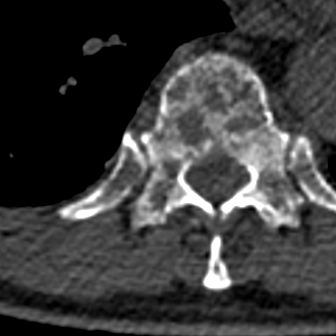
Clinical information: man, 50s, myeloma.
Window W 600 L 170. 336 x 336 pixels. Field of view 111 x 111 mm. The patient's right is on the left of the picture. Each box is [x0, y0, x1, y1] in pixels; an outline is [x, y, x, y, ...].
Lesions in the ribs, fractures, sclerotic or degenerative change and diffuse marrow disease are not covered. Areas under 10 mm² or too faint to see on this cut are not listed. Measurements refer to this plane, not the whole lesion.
Axial CT of the spine, zoomed in, standard (polyenergetic) image; low-dose technique without contrast.
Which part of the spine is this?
Region: thoracic spine.
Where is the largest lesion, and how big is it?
18 mm lytic lesion, outline [243, 82, 249, 85, 252, 92, 255, 92, 262, 106, 261, 115, 265, 119, 254, 128, 244, 128, 238, 133, 227, 131, 224, 126, 229, 121, 244, 115, 249, 118, 253, 116, 252, 98, 238, 100, 231, 104, 231, 89, 235, 92, 240, 90].
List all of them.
5 mm lytic lesion, at [153, 194, 166, 207].
7 mm lytic lesion, at [164, 160, 179, 178].
13 mm lytic lesion, in 3 parts (size of the first), [175, 110, 210, 145], [206, 82, 224, 110] and [169, 76, 185, 100].
18 mm lytic lesion, outline [243, 82, 249, 85, 252, 92, 255, 92, 262, 106, 261, 115, 265, 119, 254, 128, 244, 128, 238, 133, 227, 131, 224, 126, 229, 121, 244, 115, 249, 118, 253, 116, 252, 98, 238, 100, 231, 104, 231, 89, 235, 92, 240, 90].
8 mm lytic lesion, at [259, 171, 277, 187].